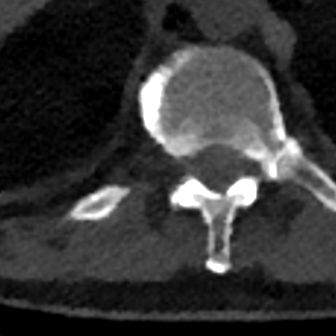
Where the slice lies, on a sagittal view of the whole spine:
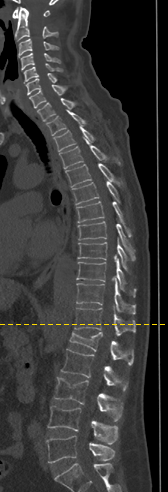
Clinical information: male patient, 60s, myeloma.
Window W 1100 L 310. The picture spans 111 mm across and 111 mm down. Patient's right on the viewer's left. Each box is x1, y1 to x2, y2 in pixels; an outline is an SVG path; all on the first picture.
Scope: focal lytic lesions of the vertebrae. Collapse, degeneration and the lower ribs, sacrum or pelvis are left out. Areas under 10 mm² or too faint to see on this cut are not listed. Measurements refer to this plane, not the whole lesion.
Top picture: transverse CT image centered on the spine, 40 keV virtual monoenergetic image; unenhanced low-dose dual-energy scan.
The slice passes through T12.
T12 lies at x1=142 y1=47 x2=284 y2=272.
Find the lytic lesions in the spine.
No lytic lesion was outlined on this cut.